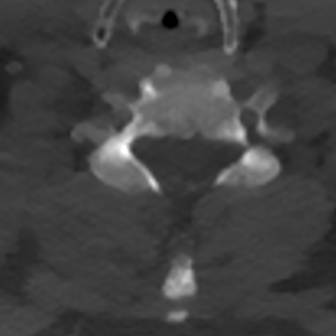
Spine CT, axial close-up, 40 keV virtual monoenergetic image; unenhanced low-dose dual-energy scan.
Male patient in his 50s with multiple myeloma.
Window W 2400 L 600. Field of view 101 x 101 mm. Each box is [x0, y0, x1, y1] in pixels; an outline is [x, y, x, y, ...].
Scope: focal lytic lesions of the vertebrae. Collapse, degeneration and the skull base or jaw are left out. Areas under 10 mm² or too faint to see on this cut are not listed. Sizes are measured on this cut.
Cervical spine.
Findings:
No lytic lesion is recorded on this cut.